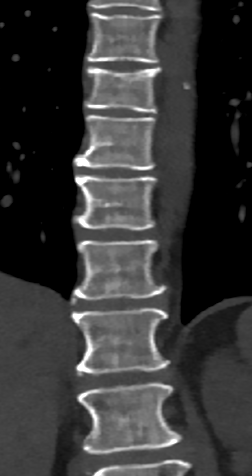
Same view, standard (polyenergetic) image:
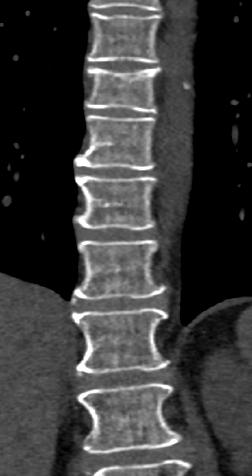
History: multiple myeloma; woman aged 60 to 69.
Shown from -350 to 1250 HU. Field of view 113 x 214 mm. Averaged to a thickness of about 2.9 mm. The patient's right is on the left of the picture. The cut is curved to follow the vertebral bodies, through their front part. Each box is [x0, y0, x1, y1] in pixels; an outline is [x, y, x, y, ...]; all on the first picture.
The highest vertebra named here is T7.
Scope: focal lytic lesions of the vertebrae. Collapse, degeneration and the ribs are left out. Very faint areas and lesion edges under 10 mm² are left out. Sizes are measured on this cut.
Top picture: spine CT, coronal reformat, 40 keV virtual monoenergetic image; unenhanced low-dose dual-energy scan.
Levels shown: T7 to L3.
Recorded lesions:
| Finding | Size | Location |
|---|---|---|
| lytic lesion | 6 mm | [114, 39, 126, 44] |
| lytic lesion | 8 mm | seen as 2 separate areas, of which the first was measured, [93, 208, 105, 221] and [110, 208, 126, 214] |
| lytic lesion | 8 mm | [90, 326, 106, 338] |
| lytic lesion | 8 mm | [93, 401, 108, 409] |
| lytic lesion | partly visible | [159, 465, 172, 475] |